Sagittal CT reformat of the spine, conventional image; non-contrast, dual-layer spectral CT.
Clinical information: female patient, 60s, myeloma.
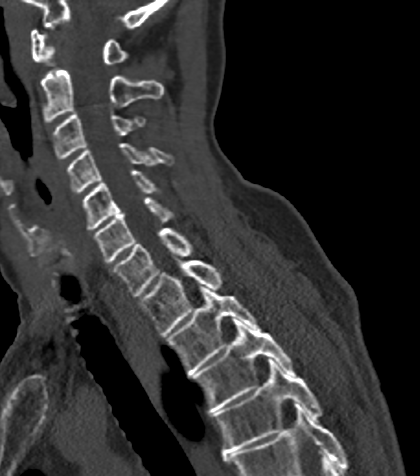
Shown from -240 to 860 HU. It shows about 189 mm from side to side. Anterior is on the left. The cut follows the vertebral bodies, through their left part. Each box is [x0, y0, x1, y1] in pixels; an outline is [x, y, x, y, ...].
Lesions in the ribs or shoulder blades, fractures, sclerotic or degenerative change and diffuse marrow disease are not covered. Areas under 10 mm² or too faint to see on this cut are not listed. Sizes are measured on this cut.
Vertebrae in view: C1 to T6.
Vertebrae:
C1: [31, 30, 126, 63]; C2: [40, 70, 163, 119]; C3: [53, 113, 144, 157]; C4: [66, 144, 172, 192]; C5: [83, 171, 153, 229]; C6: [94, 197, 170, 262]; C7: [112, 228, 192, 295]; T1: [142, 261, 222, 334]; T2: [168, 289, 255, 374]; T3: [192, 319, 291, 408]; T4: [212, 359, 321, 452]; T5: [222, 403, 347, 475]; T6: [322, 458, 339, 475]
Findings:
Lytic lesion, 8 x 4 mm, at [61, 122, 74, 134]. 6 x 4 mm lytic lesion, at [134, 251, 143, 263]. Lytic lesion, 11 x 4 mm, at [147, 303, 165, 321]. 9 x 8 mm lytic lesion, at [197, 313, 214, 332].
In all, four lytic lesions on this image. Largest: 11 x 4 mm.